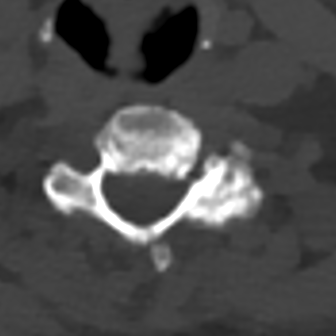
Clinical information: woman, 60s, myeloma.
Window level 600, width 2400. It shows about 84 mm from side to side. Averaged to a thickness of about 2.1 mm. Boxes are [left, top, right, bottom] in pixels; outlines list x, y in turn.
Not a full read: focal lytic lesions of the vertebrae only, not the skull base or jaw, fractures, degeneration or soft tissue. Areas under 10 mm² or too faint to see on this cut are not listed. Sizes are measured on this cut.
Axial CT slice, enlarged on the vertebra, monoenergetic 40 keV image; unenhanced low-dose dual-energy scan.
The slice lies in the cervical spine.
Recorded lesions:
No focal lytic lesion is marked on this image.